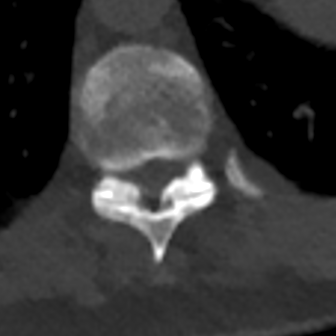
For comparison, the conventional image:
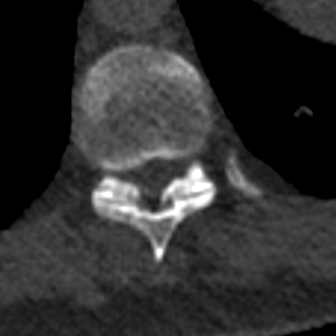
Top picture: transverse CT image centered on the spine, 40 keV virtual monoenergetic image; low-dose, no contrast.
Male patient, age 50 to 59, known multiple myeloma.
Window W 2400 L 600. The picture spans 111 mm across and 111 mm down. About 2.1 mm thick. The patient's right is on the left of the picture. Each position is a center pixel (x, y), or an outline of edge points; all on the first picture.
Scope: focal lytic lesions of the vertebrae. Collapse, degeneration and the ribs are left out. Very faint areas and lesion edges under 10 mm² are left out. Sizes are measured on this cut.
Thoracic spine.
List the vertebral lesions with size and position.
No lytic lesion was outlined on this cut.